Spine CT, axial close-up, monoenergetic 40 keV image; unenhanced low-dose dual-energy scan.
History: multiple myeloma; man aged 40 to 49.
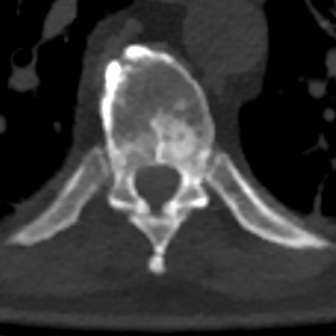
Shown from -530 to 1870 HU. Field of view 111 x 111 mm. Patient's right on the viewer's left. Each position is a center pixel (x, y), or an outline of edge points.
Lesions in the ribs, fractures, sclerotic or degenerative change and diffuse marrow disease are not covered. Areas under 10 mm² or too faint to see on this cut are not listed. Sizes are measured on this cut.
Region: thoracic spine.
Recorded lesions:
No focal lytic lesion is marked on this image.